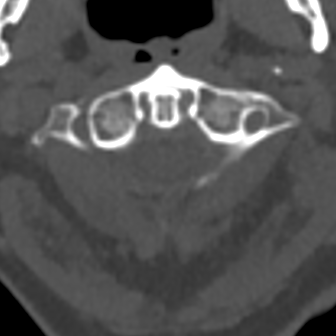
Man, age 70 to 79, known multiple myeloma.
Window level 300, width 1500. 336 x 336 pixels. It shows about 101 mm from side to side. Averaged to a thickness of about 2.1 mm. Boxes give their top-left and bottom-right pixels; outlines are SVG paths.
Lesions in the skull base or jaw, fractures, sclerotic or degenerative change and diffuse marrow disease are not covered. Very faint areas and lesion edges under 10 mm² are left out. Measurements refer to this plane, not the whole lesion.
Transverse CT image centered on the spine, standard (polyenergetic) image; unenhanced low-dose dual-energy scan.
Levels in the slice: C1 and C2.
C1 lies at x1=31 y1=64 x2=297 y2=153.
Lesions:
No lytic lesion was outlined on this cut.